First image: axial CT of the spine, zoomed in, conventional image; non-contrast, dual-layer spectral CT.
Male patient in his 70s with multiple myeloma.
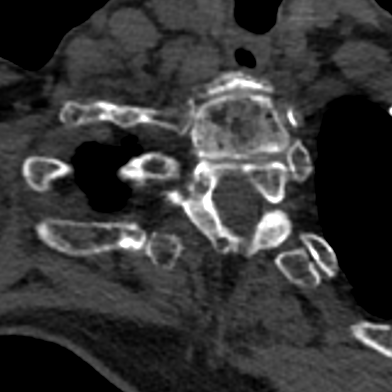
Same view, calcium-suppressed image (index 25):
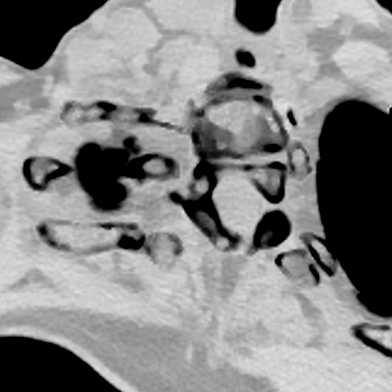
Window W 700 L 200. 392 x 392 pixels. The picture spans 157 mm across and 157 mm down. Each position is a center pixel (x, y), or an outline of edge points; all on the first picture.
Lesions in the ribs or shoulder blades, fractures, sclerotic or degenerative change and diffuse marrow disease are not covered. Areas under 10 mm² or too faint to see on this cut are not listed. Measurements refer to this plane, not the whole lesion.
Cervical and thoracic spine.
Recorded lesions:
14 by 8 mm focal osteolytic lesion, outline (222, 108) (227, 109) (225, 111) (225, 120) (228, 124) (234, 118) (240, 119) (242, 126) (238, 134) (235, 134) (227, 124) (222, 126) (212, 121) (212, 111). Focal osteolytic lesion, 9 by 3 mm, at center (272, 121). 7 by 5 mm focal osteolytic lesion, at center (260, 177).
Summary: three focal osteolytic lesions. The largest measures 14 by 8 mm.